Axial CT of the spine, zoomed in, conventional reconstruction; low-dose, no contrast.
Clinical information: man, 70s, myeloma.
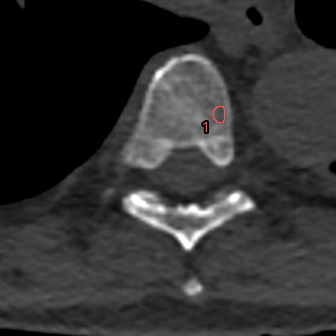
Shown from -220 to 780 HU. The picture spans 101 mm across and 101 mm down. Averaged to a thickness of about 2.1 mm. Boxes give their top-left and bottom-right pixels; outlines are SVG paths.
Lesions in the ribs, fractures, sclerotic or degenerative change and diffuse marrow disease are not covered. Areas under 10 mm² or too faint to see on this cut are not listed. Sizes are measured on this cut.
Region: thoracic spine.
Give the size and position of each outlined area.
1. Focal osteolytic lesion, 4 x 3 mm, at x1=214 y1=107 x2=223 y2=121.